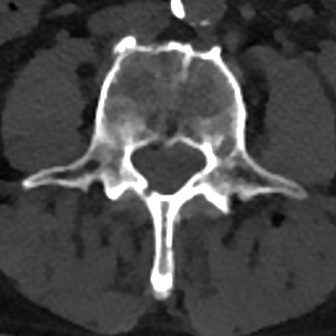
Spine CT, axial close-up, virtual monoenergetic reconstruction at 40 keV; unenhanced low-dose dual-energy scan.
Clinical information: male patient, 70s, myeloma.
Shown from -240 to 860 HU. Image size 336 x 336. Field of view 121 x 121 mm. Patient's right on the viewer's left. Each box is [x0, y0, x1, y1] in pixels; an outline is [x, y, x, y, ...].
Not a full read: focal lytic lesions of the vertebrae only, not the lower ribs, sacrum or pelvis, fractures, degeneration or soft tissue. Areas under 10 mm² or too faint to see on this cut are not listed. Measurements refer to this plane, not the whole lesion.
The slice lies in the lumbar spine.
Vertebra: [23, 38, 303, 294].
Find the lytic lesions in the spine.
No lytic lesion was outlined on this cut.